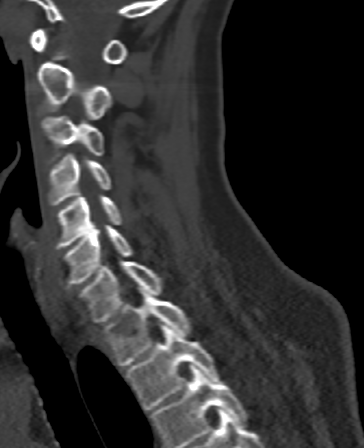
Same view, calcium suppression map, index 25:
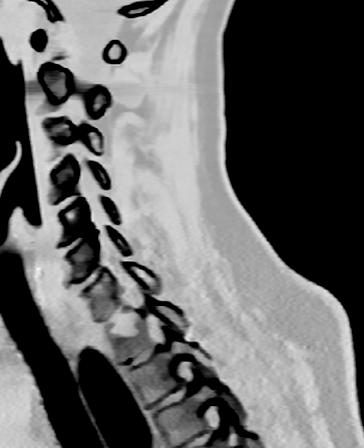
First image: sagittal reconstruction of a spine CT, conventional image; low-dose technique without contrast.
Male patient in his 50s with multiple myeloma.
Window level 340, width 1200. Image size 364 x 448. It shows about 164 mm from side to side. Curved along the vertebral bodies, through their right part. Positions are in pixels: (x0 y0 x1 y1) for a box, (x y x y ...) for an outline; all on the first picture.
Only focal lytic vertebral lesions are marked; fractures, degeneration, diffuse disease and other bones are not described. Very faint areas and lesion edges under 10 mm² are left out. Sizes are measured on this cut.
The image shows C1 to T4.
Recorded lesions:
Focal osteolytic lesion, 8 x 6 mm, at (49 82 66 95).
Focal osteolytic lesion, 13 x 10 mm, outline (117 314 134 315 132 318 132 326 136 330 134 335 111 332 111 329 115 326 115 323 111 319).